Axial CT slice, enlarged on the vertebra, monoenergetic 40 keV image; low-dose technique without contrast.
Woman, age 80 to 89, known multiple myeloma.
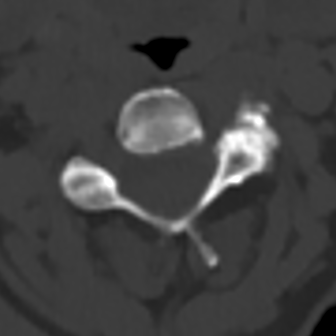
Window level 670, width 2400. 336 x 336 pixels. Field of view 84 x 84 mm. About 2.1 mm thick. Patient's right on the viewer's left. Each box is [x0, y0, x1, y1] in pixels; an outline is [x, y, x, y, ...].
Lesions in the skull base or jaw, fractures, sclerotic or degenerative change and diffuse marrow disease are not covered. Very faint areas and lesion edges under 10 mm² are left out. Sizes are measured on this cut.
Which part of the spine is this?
The slice lies in the cervical spine.
The slice cuts parts of C3 and C4.
Vertebra: [65, 89, 276, 264].
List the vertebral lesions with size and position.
No lytic lesion was outlined on this cut.